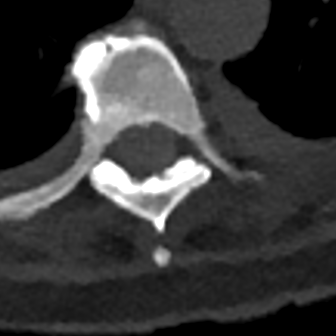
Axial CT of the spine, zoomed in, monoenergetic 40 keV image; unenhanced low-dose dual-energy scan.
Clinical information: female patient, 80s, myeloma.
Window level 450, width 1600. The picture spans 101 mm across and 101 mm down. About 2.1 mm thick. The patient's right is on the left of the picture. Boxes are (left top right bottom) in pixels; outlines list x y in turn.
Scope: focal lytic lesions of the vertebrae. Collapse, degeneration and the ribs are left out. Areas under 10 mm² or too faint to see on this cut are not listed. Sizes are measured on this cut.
Region: thoracic spine.
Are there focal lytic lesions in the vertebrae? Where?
No focal lytic lesion is marked on this image.